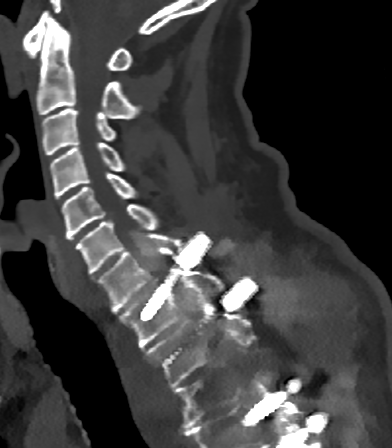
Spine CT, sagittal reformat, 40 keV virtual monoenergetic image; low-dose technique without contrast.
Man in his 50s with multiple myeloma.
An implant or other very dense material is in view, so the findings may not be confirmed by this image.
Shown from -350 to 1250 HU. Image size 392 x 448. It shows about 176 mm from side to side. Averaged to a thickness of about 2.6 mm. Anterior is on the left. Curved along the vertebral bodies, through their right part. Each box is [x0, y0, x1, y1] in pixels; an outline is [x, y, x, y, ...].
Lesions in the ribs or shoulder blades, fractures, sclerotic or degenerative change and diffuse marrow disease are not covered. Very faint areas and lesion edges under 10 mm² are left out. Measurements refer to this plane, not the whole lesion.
Levels shown: C1 to T4.
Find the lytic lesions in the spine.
| Label | Size on this cut | Position |
|---|---|---|
| focal lytic lesion | 8 mm | [78, 199, 88, 214] |